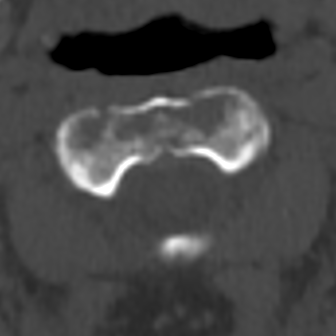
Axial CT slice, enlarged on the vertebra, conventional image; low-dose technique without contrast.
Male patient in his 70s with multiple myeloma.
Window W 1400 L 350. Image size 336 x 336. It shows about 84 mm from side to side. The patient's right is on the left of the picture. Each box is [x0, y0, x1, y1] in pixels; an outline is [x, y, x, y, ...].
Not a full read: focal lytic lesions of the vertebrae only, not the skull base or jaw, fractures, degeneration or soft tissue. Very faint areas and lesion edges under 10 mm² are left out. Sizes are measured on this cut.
The slice cuts parts of C1 and C2.
C2 lies at [57, 86, 255, 197].
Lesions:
| Finding | Size | Location |
|---|---|---|
| focal lytic lesion | 4 by 4 mm | [84, 122, 99, 136] |
| focal lytic lesion | 16 by 8 mm, about 60 HU inside | seen as 2 separate areas, of which the first was measured, [163, 98, 224, 131] and [125, 111, 153, 132] |